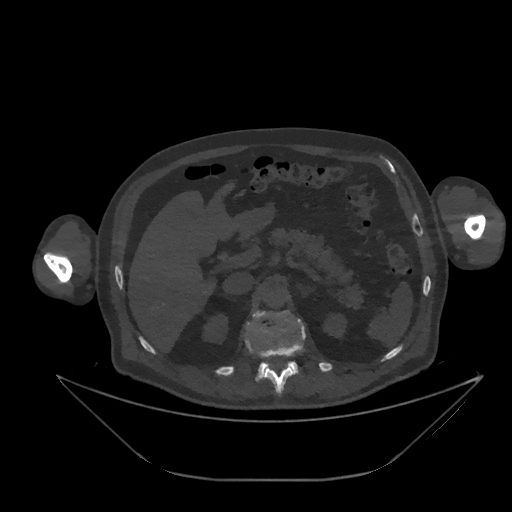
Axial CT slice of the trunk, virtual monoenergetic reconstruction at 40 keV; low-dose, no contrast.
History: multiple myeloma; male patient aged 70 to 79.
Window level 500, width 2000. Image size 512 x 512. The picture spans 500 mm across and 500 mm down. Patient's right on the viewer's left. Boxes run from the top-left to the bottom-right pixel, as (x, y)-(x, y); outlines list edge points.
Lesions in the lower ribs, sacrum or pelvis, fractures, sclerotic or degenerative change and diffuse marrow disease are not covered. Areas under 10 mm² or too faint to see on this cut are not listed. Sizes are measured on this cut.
Region: thoracic and lumbar spine.
Findings:
No lytic lesion is recorded on this cut.